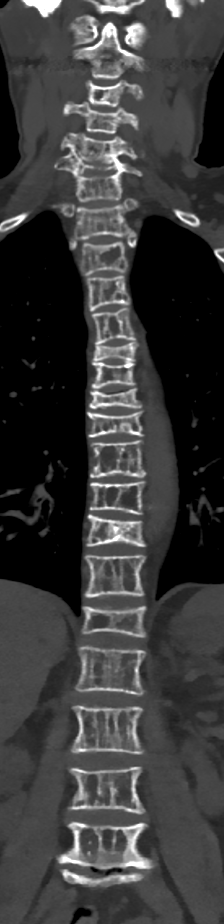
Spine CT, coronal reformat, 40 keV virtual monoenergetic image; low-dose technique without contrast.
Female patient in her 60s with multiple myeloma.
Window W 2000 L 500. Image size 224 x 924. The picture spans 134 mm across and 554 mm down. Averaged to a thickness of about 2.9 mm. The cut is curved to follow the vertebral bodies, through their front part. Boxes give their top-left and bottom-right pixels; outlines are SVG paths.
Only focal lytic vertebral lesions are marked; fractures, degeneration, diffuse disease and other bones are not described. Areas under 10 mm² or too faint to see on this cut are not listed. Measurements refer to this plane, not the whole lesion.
Vertebrae in view: C1 to L5.
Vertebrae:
C1: x1=71 y1=15 x2=145 y2=47; C2: x1=74 y1=22 x2=143 y2=78; C3: x1=86 y1=80 x2=142 y2=106; C4: x1=64 y1=103 x2=138 y2=133; C5: x1=61 y1=135 x2=133 y2=161; C6: x1=54 y1=150 x2=141 y2=175; C7: x1=76 y1=173 x2=121 y2=201; T1: x1=74 y1=205 x2=128 y2=239; T2: x1=81 y1=242 x2=127 y2=274; T3: x1=87 y1=277 x2=130 y2=310; T4: x1=92 y1=308 x2=134 y2=343; T5: x1=94 y1=343 x2=137 y2=361; T6: x1=92 y1=363 x2=134 y2=387; T7: x1=90 y1=389 x2=141 y2=407; T8: x1=88 y1=412 x2=141 y2=436; T9: x1=90 y1=441 x2=145 y2=476; T10: x1=90 y1=482 x2=144 y2=513; T11: x1=87 y1=515 x2=145 y2=545; T12: x1=85 y1=555 x2=145 y2=596; L1: x1=82 y1=607 x2=145 y2=636; L2: x1=76 y1=647 x2=145 y2=694; L3: x1=71 y1=706 x2=142 y2=753; L4: x1=70 y1=767 x2=144 y2=813; L5: x1=58 y1=822 x2=152 y2=868
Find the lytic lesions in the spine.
- Lytic lesion, 14 x 8 mm, at x1=99 y1=50 x2=120 y2=63.
- Lytic lesion, 7 x 5 mm, at x1=94 y1=91 x2=103 y2=99.
- Lytic lesion, 18 x 9 mm, at x1=85 y1=179 x2=114 y2=194.
- Lytic lesion, 12 x 4 mm, at x1=97 y1=224 x2=115 y2=230.
- Lytic lesion, 7 x 3 mm, at x1=99 y1=213 x2=109 y2=218.
- Lytic lesion, 10 x 6 mm, at x1=85 y1=254 x2=94 y2=269.
- Lytic lesion, 14 x 8 mm, at x1=99 y1=247 x2=120 y2=264.
- Lytic lesion, 11 x 6 mm, seen as 3 separate areas, of which the first was measured, x1=102 y1=282 x2=115 y2=298, x1=92 y1=282 x2=98 y2=304 and x1=116 y1=293 x2=125 y2=299.
- Lytic lesion, 11 x 6 mm, seen as 2 separate areas, of which the first was measured, x1=108 y1=316 x2=119 y2=334 and x1=99 y1=318 x2=104 y2=330.
- Lytic lesion, 17 x 9 mm, at x1=101 y1=367 x2=126 y2=381.
- Lytic lesion, 11 x 5 mm, at x1=102 y1=420 x2=118 y2=430.
- Lytic lesion, 6 x 3 mm, at x1=131 y1=422 x2=137 y2=429.
- Lytic lesion, 20 x 15 mm, seen as 3 separate areas, of which the first was measured, x1=97 y1=446 x2=127 y2=471, x1=127 y1=445 x2=135 y2=454 and x1=130 y1=463 x2=135 y2=472.
- Lytic lesion, 16 x 12 mm, seen as 2 separate areas, of which the first was measured, x1=118 y1=486 x2=137 y2=509 and x1=96 y1=488 x2=117 y2=505.
- Lytic lesion, 11 x 7 mm, at x1=92 y1=524 x2=107 y2=538.
- Lytic lesion, 22 x 10 mm, seen as 2 separate areas, of which the first was measured, outline M115 559L118 560L117 562L119 564H128L133 570L132 574L135 580V586L132 591L125 589L123 584L124 573H116L115 565L113 563Z and x1=100 y1=562 x2=112 y2=590.
- Lytic lesion, 14 x 9 mm, seen as 2 separate areas, of which the first was measured, x1=88 y1=613 x2=109 y2=628 and x1=117 y1=615 x2=135 y2=627.
- Lytic lesion, 21 x 10 mm, seen as 2 separate areas, of which the first was measured, x1=120 y1=654 x2=136 y2=688 and x1=94 y1=654 x2=105 y2=684.
- Lytic lesion, 22 x 6 mm, seen as 5 separate areas, of which the first was measured, x1=118 y1=712 x2=128 y2=747, x1=84 y1=714 x2=94 y2=745, x1=108 y1=716 x2=114 y2=732, x1=97 y1=712 x2=104 y2=721 and x1=99 y1=725 x2=103 y2=738.
- Lytic lesion, 22 x 12 mm, seen as 3 separate areas, of which the first was measured, x1=115 y1=772 x2=135 y2=808, outline M90 774L95 775L97 779L98 782L96 786V793L99 797L103 796V789L105 787L108 788L109 802L107 805L101 803L97 799L92 804L89 803L90 794L85 789L84 785L87 781V777Z and x1=103 y1=775 x2=107 y2=781.
- Lytic lesion, 18 x 13 mm, seen as 2 separate areas, of which the first was measured, x1=102 y1=829 x2=126 y2=850 and x1=81 y1=828 x2=98 y2=854.